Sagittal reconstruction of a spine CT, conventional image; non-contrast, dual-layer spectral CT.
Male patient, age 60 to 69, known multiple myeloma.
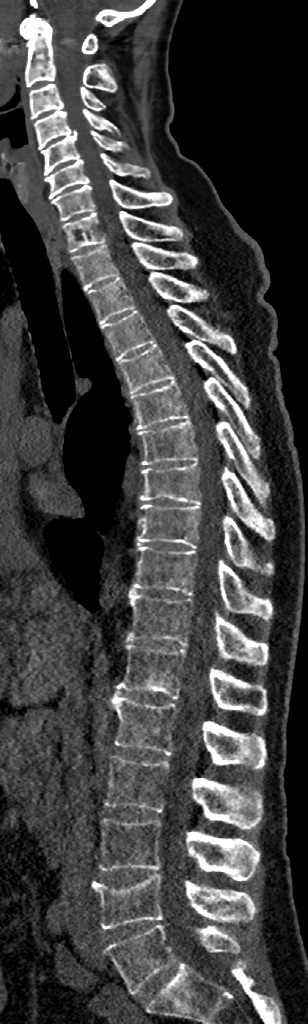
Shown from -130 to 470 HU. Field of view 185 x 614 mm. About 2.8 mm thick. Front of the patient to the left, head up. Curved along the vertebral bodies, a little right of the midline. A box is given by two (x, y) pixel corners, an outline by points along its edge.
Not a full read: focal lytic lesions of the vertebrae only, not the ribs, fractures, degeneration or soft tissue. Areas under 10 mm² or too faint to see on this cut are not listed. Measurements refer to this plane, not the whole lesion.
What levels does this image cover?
Levels shown: C1 to L5.
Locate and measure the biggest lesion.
Focal lytic lesion, 17 x 12 mm, at (132, 892)-(155, 914).
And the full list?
Focal lytic lesion, 7 x 3 mm, seen as 2 separate areas, of which the first was measured, (31, 53)-(35, 64) and (43, 46)-(46, 56).
Focal lytic lesion, 7 x 4 mm, at (51, 151)-(57, 161).
Focal lytic lesion, 9 x 6 mm, at (72, 229)-(83, 240).
Focal lytic lesion, 6 x 3 mm, at (129, 671)-(135, 679).
Focal lytic lesion, 11 x 8 mm, at (243, 692)-(260, 705).
Focal lytic lesion, 8 x 5 mm, at (211, 848)-(221, 857).
Focal lytic lesion, 17 x 12 mm, at (132, 892)-(155, 914).
Focal lytic lesion, 14 x 9 mm, at (149, 941)-(167, 961).